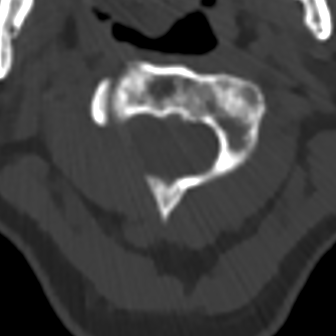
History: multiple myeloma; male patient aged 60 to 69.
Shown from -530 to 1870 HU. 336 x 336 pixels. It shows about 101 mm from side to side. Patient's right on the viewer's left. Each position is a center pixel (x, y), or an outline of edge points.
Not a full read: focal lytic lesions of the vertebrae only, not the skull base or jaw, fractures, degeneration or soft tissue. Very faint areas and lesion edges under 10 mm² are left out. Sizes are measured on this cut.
Axial CT of the spine, zoomed in, monoenergetic 40 keV image; unenhanced low-dose dual-energy scan.
The slice cuts parts of C1 and C2.
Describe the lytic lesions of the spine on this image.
| Label | Size on this cut | Position |
|---|---|---|
| focal lytic lesion | 8 x 6 mm | center (163, 88) |
| focal lytic lesion | 8 x 3 mm | center (230, 127) |